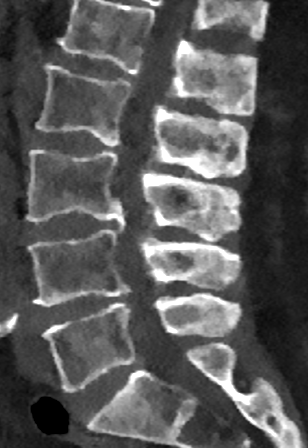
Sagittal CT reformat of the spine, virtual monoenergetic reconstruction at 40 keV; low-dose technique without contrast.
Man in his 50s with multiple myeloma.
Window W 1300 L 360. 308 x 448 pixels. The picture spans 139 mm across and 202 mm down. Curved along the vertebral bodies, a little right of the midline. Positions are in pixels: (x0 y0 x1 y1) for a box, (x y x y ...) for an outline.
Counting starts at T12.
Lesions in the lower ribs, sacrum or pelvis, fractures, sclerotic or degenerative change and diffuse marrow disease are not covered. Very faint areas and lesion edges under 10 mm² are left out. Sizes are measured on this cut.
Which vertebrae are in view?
Levels shown: T12 to L5.
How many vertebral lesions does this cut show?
Four focal osteolytic lesions.
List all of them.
0.8 x 0.6 cm focal osteolytic lesion, at (172 190 186 205).
0.7 x 0.4 cm focal osteolytic lesion, at (107 275 116 290).
1.2 x 0.6 cm focal osteolytic lesion, at (53 336 70 360).
1.6 x 0.6 cm focal osteolytic lesion, outline (116 325 119 326 119 337 123 340 125 339 130 351 127 358 118 356 118 351 114 344).